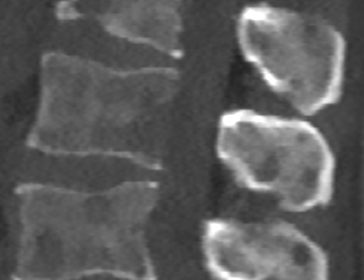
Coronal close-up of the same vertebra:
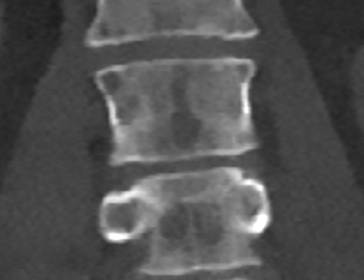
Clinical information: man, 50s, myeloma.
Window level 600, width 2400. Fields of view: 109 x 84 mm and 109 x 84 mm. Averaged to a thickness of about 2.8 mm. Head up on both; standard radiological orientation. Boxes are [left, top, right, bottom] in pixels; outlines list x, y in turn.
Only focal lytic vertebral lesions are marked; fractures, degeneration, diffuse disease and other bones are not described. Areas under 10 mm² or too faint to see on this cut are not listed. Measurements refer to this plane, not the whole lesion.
Spine CT, one level in sagittal and coronal reformats, monoenergetic 40 keV image; low-dose technique without contrast.
Region: lumbar spine.
The pictures are centered on L2. Neighbors in view: L1 and L3.
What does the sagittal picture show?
- Partly shown osteolytic lesion, at [73, 0, 109, 12].
- 26 x 22 mm osteolytic lesion, outline [145, 86, 155, 95, 154, 105, 167, 104, 167, 166, 163, 166, 160, 159, 148, 158, 142, 151, 104, 150, 88, 142, 95, 116, 104, 115, 113, 128, 130, 123, 141, 110, 141, 92].
- 8 x 5 mm osteolytic lesion, at [257, 157, 275, 180].
- 15 x 9 mm osteolytic lesion, at [33, 228, 62, 277].
- 6 x 4 mm osteolytic lesion, at [295, 246, 309, 263].
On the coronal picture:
- 6 x 4 mm osteolytic lesion, at [152, 11, 167, 32].
- 7 x 6 mm osteolytic lesion, at [101, 72, 123, 94].
- 23 x 9 mm osteolytic lesion, at [168, 77, 197, 154].
- 6 x 3 mm osteolytic lesion, at [211, 223, 222, 243].
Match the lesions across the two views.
The lesion at [88, 86, 167, 166] (sagittal) is the one at [168, 77, 197, 154] (coronal): 24 mm front to back, 9 mm side to side, 24 mm tall.